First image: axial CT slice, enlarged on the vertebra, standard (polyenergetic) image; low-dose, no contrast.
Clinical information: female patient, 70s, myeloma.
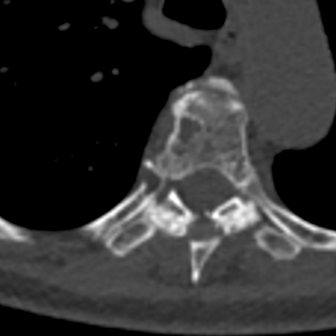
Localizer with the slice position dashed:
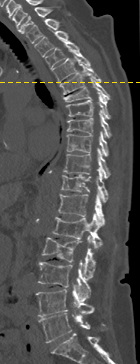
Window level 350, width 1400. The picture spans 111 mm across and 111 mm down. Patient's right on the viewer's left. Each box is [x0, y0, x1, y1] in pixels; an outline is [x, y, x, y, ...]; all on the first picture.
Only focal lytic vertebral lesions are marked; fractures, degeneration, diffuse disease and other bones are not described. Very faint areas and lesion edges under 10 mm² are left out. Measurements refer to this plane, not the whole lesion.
Levels in the slice: T5 and T6.
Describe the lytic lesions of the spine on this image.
- 8 mm focal osteolytic lesion, at [180, 118, 200, 143].
- 7 mm focal osteolytic lesion, at [201, 141, 213, 161].